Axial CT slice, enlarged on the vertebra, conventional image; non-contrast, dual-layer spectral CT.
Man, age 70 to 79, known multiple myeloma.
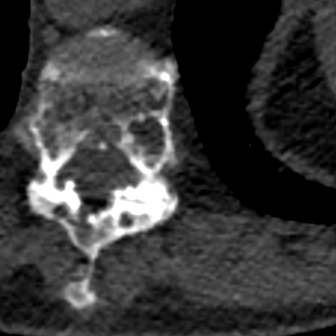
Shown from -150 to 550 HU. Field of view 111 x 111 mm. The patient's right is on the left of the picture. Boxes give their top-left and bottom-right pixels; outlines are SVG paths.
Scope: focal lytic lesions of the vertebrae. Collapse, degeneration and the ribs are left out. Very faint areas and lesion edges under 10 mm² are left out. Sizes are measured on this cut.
The slice lies in the thoracic spine.
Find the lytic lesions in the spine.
[{"label": "focal osteolytic lesion", "size": "14 x 9 mm", "location": "x1=130 y1=116 x2=162 y2=154", "density": "attenuation near -20 HU"}]